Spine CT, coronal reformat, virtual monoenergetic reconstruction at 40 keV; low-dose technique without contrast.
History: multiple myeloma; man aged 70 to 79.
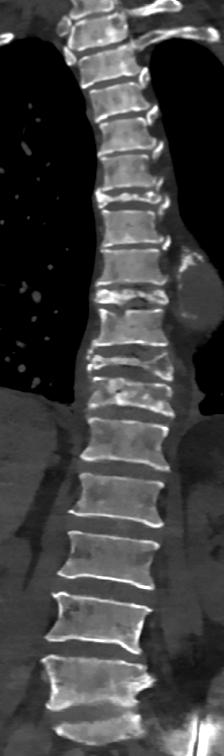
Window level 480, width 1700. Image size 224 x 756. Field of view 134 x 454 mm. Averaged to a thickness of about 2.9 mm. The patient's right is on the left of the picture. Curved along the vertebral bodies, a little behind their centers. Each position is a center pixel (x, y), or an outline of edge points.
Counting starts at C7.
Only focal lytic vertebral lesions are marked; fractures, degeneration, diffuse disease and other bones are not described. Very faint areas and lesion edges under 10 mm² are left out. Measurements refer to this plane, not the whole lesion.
The image shows C7 to L5.
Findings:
6 by 4 mm lytic lesion, at center (115, 22).
8 by 4 mm lytic lesion, at center (106, 136).
4 by 3 mm lytic lesion, at center (138, 126).
6 by 5 mm lytic lesion, at center (109, 170).
9 by 3 mm lytic lesion, at center (110, 322).
15 by 8 mm lytic lesion, at center (160, 362).
5 by 3 mm lytic lesion, at center (105, 393).
11 by 8 mm lytic lesion, at center (158, 393).
12 by 9 mm lytic lesion, at center (146, 443).
11 by 7 mm lytic lesion, at center (81, 552).
12 by 7 mm lytic lesion, at center (71, 611).